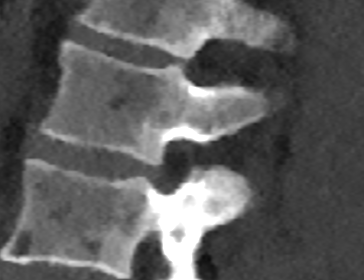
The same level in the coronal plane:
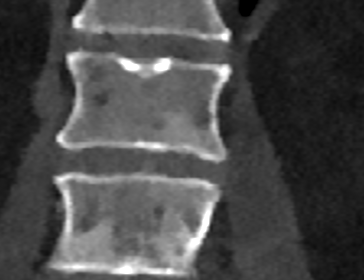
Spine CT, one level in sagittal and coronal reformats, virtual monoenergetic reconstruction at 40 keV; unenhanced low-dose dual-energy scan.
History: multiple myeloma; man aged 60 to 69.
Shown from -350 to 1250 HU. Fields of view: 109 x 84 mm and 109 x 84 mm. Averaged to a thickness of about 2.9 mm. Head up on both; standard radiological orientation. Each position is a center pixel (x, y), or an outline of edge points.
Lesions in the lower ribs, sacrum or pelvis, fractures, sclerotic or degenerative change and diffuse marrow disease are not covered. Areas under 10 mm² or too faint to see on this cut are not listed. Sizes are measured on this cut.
The pictures show the thoracic and lumbar spine.
The pictures are centered on L1. Neighbors in view: T12 and L2.
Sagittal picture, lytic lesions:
5 by 4 mm focal lytic lesion, at center (118, 103). 8 by 5 mm focal lytic lesion, at center (22, 242). Focal lytic lesion, 6 by 4 mm, at center (90, 245).
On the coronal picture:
5 by 4 mm focal lytic lesion, at center (100, 98). Focal lytic lesion, 6 by 3 mm, at center (158, 214).
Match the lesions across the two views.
Sagittal center (118, 103) matches coronal center (100, 98); AP 5 mm, transverse 4 mm, craniocaudal 4 mm.